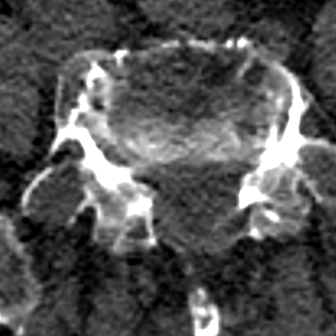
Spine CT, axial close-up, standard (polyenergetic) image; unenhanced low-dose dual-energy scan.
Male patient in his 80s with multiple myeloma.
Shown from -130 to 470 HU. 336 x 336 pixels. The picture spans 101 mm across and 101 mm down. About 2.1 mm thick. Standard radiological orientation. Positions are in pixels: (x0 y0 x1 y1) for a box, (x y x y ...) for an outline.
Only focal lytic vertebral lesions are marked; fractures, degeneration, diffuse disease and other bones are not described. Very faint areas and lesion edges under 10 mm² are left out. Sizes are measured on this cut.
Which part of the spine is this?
Lumbar spine.
Vertebra: (55 37 298 251).
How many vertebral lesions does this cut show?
Two lytic lesions.
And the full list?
Lytic lesion, 1.0 x 0.5 cm, at (61 77 83 105).
Lytic lesion, 1.7 x 0.9 cm, seen as 2 separate areas, of which the first was measured, outline (186 48 199 54 216 54 222 63 232 67 229 78 218 85 209 85 199 66 192 66 186 71 184 63 179 58 179 51) and (244 60 265 85); mean about -40 HU.